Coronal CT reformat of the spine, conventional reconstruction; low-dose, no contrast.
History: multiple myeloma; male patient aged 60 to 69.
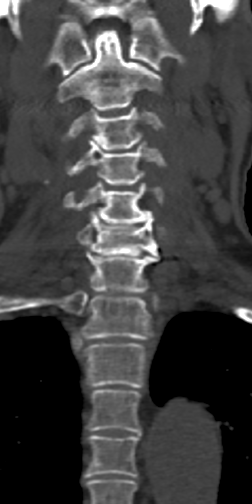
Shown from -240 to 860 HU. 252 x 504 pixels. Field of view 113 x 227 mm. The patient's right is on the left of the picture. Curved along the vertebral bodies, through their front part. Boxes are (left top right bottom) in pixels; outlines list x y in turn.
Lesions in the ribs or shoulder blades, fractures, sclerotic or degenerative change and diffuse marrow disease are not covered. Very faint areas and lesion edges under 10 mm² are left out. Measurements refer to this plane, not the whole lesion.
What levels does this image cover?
Levels shown: C1 to T5.
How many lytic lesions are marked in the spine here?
Five focal osteolytic lesions.
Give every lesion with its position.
Focal osteolytic lesion, 10 x 6 mm, at (98 73 119 86).
Focal osteolytic lesion, 6 x 3 mm, at (110 158 123 165).
Focal osteolytic lesion, 8 x 7 mm, at (110 203 127 218).
Focal osteolytic lesion, 15 x 10 mm, at (103 262 132 284).
Focal osteolytic lesion, 6 x 5 mm, at (97 405 107 416).